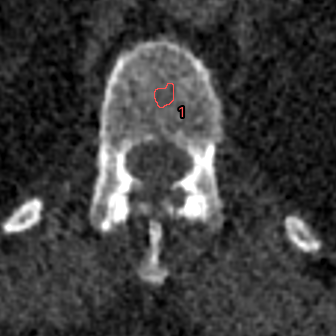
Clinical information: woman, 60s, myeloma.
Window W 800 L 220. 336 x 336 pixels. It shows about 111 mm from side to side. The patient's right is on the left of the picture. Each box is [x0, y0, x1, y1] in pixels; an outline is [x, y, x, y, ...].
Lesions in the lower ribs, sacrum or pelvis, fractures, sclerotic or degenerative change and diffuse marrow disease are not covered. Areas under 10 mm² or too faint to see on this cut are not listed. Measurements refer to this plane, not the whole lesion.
Transverse CT image centered on the spine, standard (polyenergetic) image; non-contrast, dual-layer spectral CT.
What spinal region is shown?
Thoracic and lumbar spine.
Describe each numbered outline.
1. Osteolytic lesion, 8 x 6 mm, at [155, 84, 172, 106].